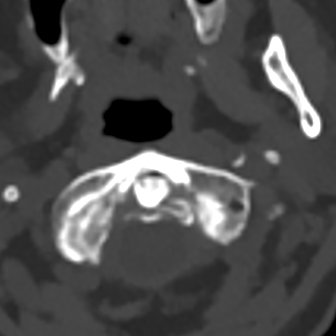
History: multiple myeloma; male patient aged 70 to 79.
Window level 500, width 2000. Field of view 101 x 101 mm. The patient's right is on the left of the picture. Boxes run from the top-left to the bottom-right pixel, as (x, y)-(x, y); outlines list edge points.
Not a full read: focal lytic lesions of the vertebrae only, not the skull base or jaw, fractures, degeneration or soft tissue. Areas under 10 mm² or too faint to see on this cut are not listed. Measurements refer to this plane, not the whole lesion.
Transverse CT image centered on the spine, 40 keV virtual monoenergetic image; unenhanced low-dose dual-energy scan.
Levels in the slice: C1 and C2.
The vertebra's cross-section is at (52, 151)-(280, 260).
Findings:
No lytic lesion was outlined on this cut.